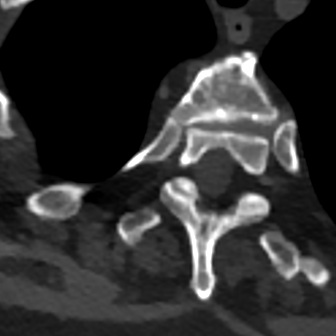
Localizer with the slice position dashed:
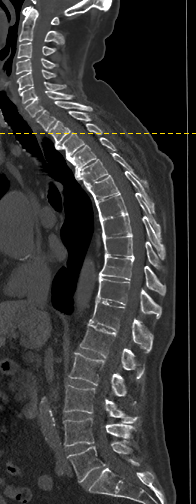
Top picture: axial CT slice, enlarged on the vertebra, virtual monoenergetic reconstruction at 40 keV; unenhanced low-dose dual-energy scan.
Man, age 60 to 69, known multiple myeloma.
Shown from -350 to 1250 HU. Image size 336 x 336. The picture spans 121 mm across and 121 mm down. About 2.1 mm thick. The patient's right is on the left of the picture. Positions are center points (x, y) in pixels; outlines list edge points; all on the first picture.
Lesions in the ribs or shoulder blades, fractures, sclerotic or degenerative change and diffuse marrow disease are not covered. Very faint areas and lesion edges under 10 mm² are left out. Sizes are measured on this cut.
Levels in the slice: T2, T3 and T4.
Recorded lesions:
No lytic lesion is recorded on this cut.